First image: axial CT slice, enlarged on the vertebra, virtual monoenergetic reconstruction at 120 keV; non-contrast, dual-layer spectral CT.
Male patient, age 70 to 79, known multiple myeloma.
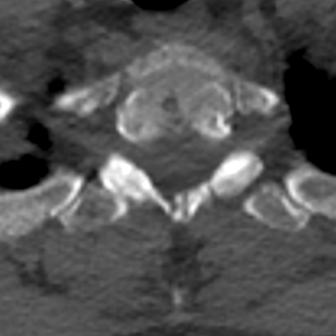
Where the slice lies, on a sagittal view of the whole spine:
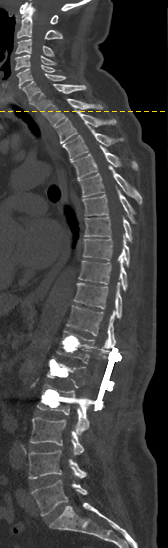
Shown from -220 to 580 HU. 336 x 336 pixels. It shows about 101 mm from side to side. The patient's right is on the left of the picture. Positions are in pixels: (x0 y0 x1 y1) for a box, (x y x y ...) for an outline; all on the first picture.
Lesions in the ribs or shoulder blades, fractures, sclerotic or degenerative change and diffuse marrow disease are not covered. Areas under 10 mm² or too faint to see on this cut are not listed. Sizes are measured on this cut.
Levels in the slice: C7, T1 and T2.
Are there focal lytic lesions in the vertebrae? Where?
Osteolytic lesion, 5 x 4 mm, at (162 98 177 112).
Total: one osteolytic lesion.